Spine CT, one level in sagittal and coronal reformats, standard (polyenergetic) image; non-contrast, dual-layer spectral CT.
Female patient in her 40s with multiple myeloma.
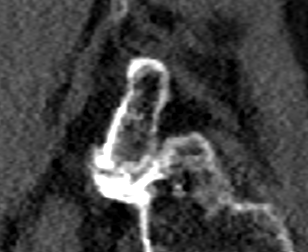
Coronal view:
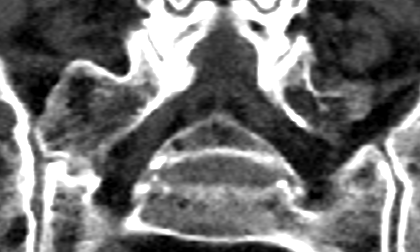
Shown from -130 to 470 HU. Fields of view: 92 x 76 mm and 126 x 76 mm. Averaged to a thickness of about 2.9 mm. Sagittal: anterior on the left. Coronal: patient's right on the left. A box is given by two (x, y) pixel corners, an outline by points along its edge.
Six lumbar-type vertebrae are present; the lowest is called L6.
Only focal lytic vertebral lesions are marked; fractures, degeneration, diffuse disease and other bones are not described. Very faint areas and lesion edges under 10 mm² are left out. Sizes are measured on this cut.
Region: lumbar spine.
Centered on L6. Also in view: L5.
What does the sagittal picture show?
Osteolytic lesion, 9 x 6 mm, at (141, 73)-(159, 102).
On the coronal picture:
- Osteolytic lesion, 11 x 8 mm, at (69, 75)-(94, 107); about -70 HU inside.
- Osteolytic lesion, 5 x 3 mm, at (99, 123)-(116, 132).
- Osteolytic lesion, 7 x 5 mm, at (212, 123)-(232, 144).
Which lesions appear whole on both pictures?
The lesion at (141, 73)-(159, 102) (sagittal) is the one at (69, 75)-(94, 107) (coronal): 6 mm front to back, 8 mm side to side, 10 mm tall.